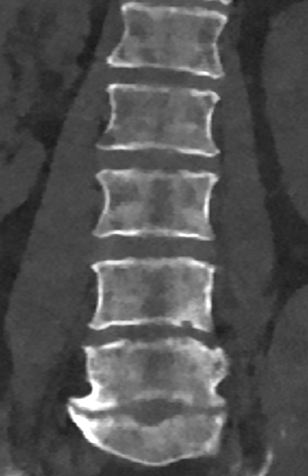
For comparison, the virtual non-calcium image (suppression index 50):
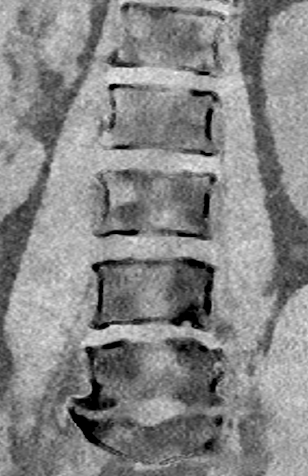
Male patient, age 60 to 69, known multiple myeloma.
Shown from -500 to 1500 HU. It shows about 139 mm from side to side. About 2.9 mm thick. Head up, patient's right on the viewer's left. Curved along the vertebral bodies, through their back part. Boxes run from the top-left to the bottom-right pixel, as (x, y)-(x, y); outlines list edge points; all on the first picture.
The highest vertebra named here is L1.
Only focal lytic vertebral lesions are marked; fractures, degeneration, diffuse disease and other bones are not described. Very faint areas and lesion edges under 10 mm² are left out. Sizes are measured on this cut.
Top picture: spine CT, coronal reformat, monoenergetic 40 keV image; low-dose, no contrast.
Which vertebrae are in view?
Levels shown: L1 to L5.
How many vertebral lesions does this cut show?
Eleven osteolytic lesions.
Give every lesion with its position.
Osteolytic lesion, 6 x 4 mm, at (118, 48)-(127, 59).
Osteolytic lesion, 8 x 5 mm, at (131, 25)-(145, 38).
Osteolytic lesion, 8 x 5 mm, at (142, 49)-(156, 62).
Osteolytic lesion, 13 x 7 mm, at (198, 19)-(216, 42).
Osteolytic lesion, 6 x 4 mm, at (203, 52)-(213, 62).
Osteolytic lesion, 9 x 6 mm, at (98, 130)-(115, 144).
Osteolytic lesion, 13 x 10 mm, at (114, 96)-(136, 123).
Osteolytic lesion, 5 x 3 mm, at (112, 222)-(122, 229).
Osteolytic lesion, 22 x 12 mm, at (148, 179)-(173, 226).
Osteolytic lesion, 20 x 13 mm, at (140, 275)-(169, 317).
Osteolytic lesion, 18 x 13 mm, at (142, 350)-(174, 381).